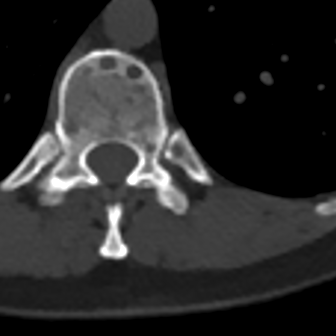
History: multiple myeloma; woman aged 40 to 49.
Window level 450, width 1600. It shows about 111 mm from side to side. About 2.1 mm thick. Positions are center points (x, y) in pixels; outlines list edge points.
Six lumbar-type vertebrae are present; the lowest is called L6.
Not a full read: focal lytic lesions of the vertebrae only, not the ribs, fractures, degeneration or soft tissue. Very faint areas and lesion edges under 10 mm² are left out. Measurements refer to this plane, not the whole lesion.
Axial CT of the spine, zoomed in, 40 keV virtual monoenergetic image; low-dose technique without contrast.
Region: thoracic spine.
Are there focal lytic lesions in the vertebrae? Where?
[{"label": "focal osteolytic lesion", "size": "6 x 4 mm", "location": "center (108, 63)"},
{"label": "focal osteolytic lesion", "size": "5 x 4 mm", "location": "center (133, 72)"}]